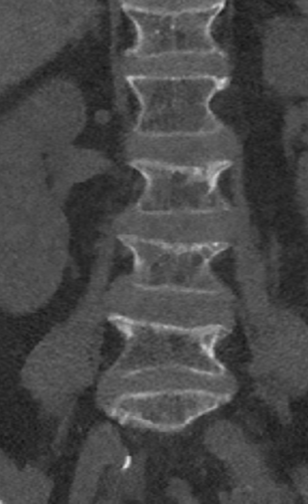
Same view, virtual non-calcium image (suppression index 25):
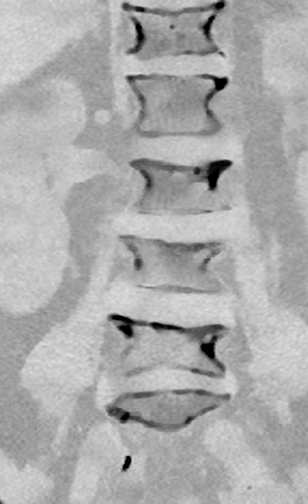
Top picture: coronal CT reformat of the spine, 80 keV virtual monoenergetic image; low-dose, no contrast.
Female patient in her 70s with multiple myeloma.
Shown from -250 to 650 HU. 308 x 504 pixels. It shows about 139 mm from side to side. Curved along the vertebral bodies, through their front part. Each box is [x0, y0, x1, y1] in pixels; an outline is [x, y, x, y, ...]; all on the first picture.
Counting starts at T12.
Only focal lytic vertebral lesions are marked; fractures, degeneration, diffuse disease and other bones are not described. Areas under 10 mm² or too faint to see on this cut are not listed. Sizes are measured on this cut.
Levels shown: T12 to L5.
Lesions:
Focal lytic lesion, 13 x 8 mm, seen as 2 separate areas, of which the first was measured, [144, 18, 171, 36] and [174, 30, 184, 36].
Focal lytic lesion, 11 x 7 mm, at [148, 88, 169, 107].
Focal lytic lesion, 6 x 4 mm, at [192, 255, 201, 265].